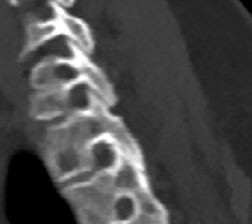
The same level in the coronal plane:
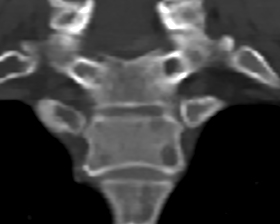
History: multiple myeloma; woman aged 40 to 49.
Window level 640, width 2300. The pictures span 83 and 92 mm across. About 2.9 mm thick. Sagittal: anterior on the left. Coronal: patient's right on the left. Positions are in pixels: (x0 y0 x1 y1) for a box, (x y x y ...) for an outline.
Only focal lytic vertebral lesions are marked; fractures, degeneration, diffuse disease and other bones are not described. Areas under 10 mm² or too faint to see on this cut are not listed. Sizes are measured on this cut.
Two enlarged CT reformats of a vertebra, sagittal then coronal, virtual monoenergetic reconstruction at 40 keV; low-dose, no contrast.
Region: cervical and thoracic spine.
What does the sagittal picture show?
Osteolytic lesion, 7 mm, at (53 64 75 79).
Osteolytic lesion, 8 mm, at (59 148 78 170).
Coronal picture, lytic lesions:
Osteolytic lesion, 6 mm, at (166 58 176 73).
Osteolytic lesion, 7 mm, at (161 143 177 164).
Osteolytic lesion, 9 mm, at (141 194 151 221).
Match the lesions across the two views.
The lesion at (53 64 75 79) (sagittal) is the one at (166 58 176 73) (coronal): 7 mm front to back, 3 mm side to side, 5 mm tall.
Sagittal (59 148 78 170) matches coronal (161 143 177 164); AP 6 mm, transverse 5 mm, craniocaudal 7 mm.